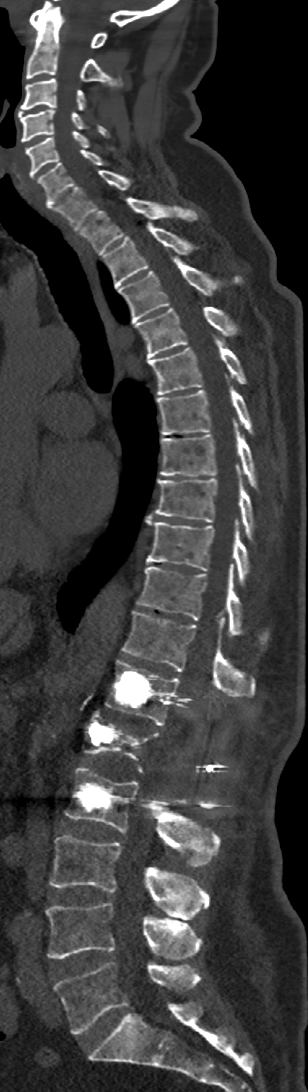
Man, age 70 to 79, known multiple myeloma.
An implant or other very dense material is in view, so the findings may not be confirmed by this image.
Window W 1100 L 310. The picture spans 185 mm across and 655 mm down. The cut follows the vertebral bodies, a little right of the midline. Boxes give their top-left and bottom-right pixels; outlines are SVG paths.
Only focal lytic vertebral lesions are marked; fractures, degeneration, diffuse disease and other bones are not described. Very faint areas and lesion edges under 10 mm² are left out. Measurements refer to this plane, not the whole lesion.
Spine CT, sagittal reformat, conventional image; low-dose, no contrast.
Levels shown: C1 to L5.
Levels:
C1: x1=30 y1=2 x2=107 y2=47; C2: x1=27 y1=7 x2=122 y2=86; C3: x1=20 y1=78 x2=84 y2=110; C4: x1=18 y1=110 x2=107 y2=140; C5: x1=25 y1=131 x2=87 y2=176; C6: x1=37 y1=150 x2=105 y2=208; C7: x1=54 y1=171 x2=130 y2=230; T1: x1=80 y1=197 x2=196 y2=254; T2: x1=103 y1=223 x2=192 y2=287; T3: x1=118 y1=258 x2=242 y2=321; T4: x1=136 y1=307 x2=237 y2=357; T5: x1=148 y1=338 x2=246 y2=394; T6: x1=157 y1=387 x2=252 y2=434; T7: x1=160 y1=422 x2=257 y2=486; T8: x1=155 y1=466 x2=253 y2=538; T9: x1=146 y1=521 x2=247 y2=582; T10: x1=137 y1=565 x2=266 y2=642; T11: x1=123 y1=613 x2=255 y2=695; T12: x1=106 y1=662 x2=189 y2=724; L1: x1=84 y1=716 x2=161 y2=771; L2: x1=64 y1=769 x2=219 y2=866; L3: x1=49 y1=836 x2=209 y2=920; L4: x1=46 y1=902 x2=200 y2=958; L5: x1=54 y1=963 x2=200 y2=1033
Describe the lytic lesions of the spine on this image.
9 by 5 mm focal lytic lesion, at x1=167 y1=461 x2=180 y2=470. 7 by 6 mm focal lytic lesion, at x1=195 y1=446 x2=205 y2=455.
Summary: two focal lytic lesions. Largest: 9 by 5 mm.